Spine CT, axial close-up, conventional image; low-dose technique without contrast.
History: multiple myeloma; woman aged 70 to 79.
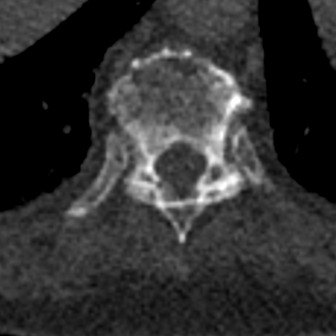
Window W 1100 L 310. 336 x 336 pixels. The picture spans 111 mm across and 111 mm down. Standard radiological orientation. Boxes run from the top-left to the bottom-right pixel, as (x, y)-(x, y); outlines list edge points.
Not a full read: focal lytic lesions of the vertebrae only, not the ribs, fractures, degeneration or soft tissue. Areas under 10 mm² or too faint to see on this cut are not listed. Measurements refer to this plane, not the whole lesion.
The slice lies in the thoracic spine.
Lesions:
Focal lytic lesion, 10 by 6 mm, at (132, 70)-(161, 87).
Focal lytic lesion, 10 by 6 mm, at (168, 58)-(196, 75); about 0 HU inside.